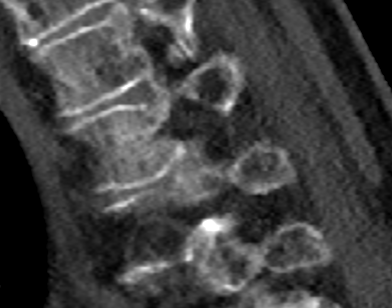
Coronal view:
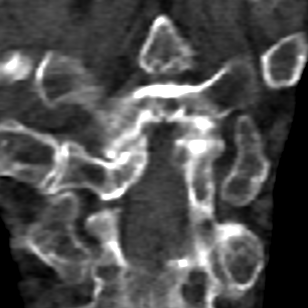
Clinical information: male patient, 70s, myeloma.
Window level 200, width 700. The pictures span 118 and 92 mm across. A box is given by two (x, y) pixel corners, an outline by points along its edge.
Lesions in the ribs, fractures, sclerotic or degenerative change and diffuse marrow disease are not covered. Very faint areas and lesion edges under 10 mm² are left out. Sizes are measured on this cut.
Two enlarged CT reformats of a vertebra, sagittal then coronal, conventional reconstruction; low-dose technique without contrast.
Thoracic spine.
The pictures are centered on T7. Neighbors in view: T5, T6, T8 and T9.
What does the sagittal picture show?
Focal osteolytic lesion, partly shown, at (27, 0)-(43, 20). 12 x 8 mm focal osteolytic lesion, at (95, 45)-(121, 84). Focal osteolytic lesion, 8 x 7 mm, at (201, 73)-(224, 100).
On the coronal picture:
Focal osteolytic lesion, 9 x 8 mm, at (212, 78)-(241, 107). 6 x 4 mm focal osteolytic lesion, at (98, 266)-(116, 278). Focal osteolytic lesion, 5 x 3 mm, at (100, 286)-(114, 301). Focal osteolytic lesion, 11 x 8 mm, at (180, 270)-(207, 305).
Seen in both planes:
The lesion at (201, 73)-(224, 100) (sagittal) is the one at (212, 78)-(241, 107) (coronal): 7 mm front to back, 9 mm side to side, 9 mm tall.